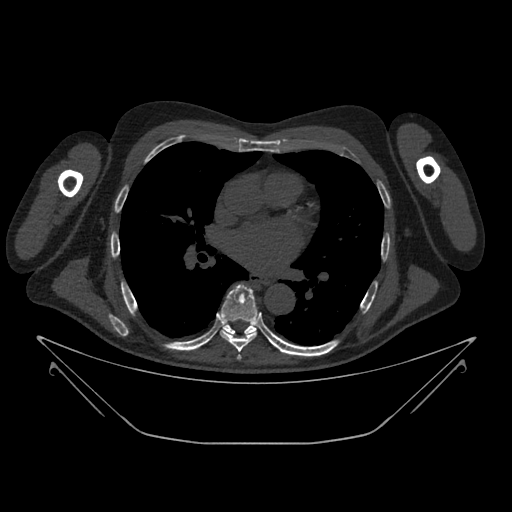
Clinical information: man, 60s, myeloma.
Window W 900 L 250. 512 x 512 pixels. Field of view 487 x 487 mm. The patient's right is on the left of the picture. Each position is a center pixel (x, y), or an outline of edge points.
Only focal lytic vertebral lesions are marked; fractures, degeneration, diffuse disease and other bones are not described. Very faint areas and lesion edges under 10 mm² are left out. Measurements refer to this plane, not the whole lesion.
Axial CT slice of the trunk, standard (polyenergetic) image; unenhanced low-dose dual-energy scan.
Thoracic spine.
Levels in the slice: T7 and T8.
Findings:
Focal lytic lesion, 13 x 8 mm, seen as 2 separate areas, of which the first was measured, center (242, 293) and center (233, 301).